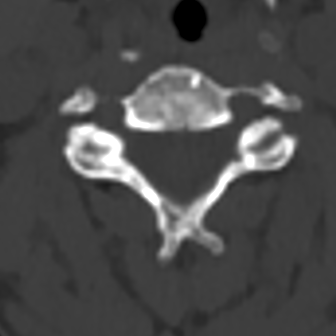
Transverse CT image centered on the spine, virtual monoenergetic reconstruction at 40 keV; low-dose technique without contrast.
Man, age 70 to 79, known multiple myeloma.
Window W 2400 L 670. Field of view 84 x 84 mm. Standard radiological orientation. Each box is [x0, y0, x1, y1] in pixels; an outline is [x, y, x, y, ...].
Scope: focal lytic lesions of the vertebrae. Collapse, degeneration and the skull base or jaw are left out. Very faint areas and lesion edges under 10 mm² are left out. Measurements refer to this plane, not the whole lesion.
Region: cervical spine.
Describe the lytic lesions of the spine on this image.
No lytic lesion is recorded on this cut.